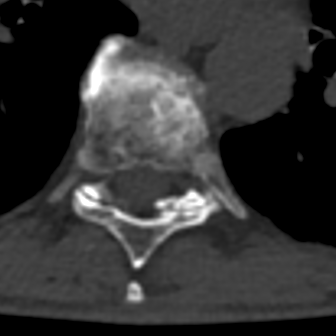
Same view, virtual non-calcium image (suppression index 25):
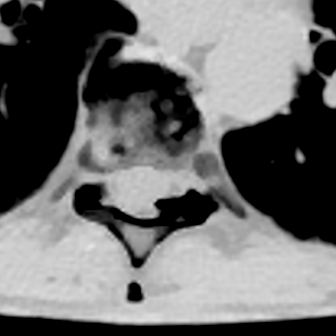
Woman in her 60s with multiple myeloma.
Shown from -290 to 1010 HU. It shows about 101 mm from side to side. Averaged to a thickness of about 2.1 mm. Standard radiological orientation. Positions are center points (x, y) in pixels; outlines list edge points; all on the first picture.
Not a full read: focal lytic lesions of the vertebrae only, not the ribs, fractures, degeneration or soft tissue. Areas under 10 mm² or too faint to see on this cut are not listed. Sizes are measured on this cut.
Top picture: spine CT, axial close-up, standard (polyenergetic) image; non-contrast, dual-layer spectral CT.
The slice lies in the thoracic spine.
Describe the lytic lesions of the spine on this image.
Focal lytic lesion, 0.8 x 0.4 cm, at center (101, 146).
Summary: one focal lytic lesion.